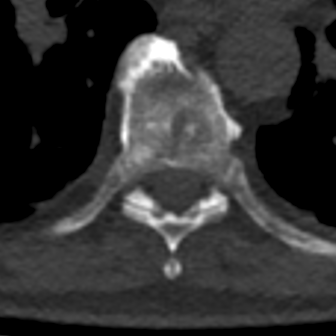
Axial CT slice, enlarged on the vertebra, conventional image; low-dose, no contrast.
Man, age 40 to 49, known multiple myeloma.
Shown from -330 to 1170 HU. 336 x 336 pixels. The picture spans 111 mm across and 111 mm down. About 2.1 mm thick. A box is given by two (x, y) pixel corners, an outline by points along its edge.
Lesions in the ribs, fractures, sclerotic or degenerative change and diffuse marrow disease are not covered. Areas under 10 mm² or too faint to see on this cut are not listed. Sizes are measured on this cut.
The slice lies in the thoracic spine.
Vertebra: (120, 40)-(239, 249).
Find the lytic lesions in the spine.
No focal lytic lesion is marked on this image.